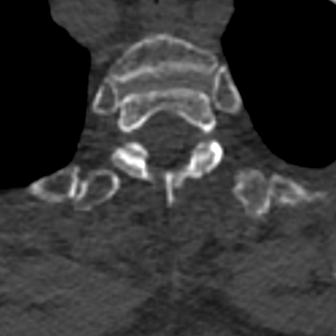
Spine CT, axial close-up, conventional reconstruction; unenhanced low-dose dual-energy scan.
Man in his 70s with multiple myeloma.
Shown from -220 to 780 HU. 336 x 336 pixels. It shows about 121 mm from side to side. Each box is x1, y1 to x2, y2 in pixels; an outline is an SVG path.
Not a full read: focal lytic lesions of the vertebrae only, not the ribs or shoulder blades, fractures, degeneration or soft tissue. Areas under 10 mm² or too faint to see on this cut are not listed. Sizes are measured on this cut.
The slice lies in the thoracic spine.
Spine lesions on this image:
Osteolytic lesion, 5 by 3 mm, at x1=137 y1=48 x2=146 y2=60.
Summary: one osteolytic lesion.